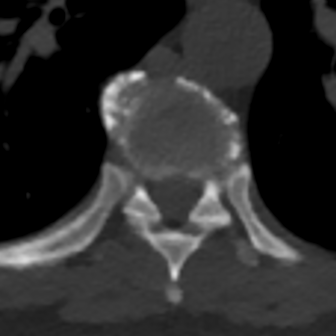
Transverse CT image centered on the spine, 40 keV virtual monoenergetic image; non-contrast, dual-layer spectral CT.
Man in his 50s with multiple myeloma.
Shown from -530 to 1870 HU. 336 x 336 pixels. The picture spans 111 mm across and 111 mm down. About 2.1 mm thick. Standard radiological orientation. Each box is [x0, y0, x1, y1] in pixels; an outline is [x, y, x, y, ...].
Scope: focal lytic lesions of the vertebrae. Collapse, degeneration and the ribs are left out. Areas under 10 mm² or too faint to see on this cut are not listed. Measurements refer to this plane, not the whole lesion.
The slice lies in the thoracic spine.
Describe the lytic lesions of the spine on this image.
No lytic lesion is recorded on this cut.